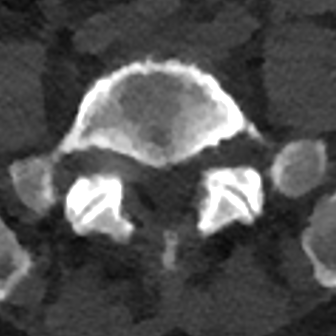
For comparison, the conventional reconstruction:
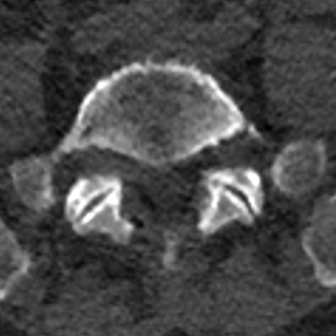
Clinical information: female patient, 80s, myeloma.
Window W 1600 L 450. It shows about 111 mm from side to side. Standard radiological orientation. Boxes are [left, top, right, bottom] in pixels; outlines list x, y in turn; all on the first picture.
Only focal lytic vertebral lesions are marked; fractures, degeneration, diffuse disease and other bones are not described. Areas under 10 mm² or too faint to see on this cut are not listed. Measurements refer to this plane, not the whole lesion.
Top picture: spine CT, axial close-up, 40 keV virtual monoenergetic image; low-dose technique without contrast.
The slice lies in the lumbar spine.
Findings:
No focal lytic lesion is marked on this image.